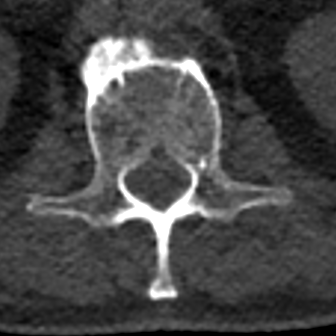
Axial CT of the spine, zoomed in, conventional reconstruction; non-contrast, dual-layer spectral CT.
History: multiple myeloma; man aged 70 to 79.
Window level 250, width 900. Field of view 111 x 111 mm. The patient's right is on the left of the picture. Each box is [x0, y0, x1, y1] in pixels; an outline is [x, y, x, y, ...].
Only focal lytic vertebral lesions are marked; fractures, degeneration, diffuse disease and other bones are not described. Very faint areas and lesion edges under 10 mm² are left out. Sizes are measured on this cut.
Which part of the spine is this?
The slice lies in the lumbar spine.
Vertebra: [27, 37, 292, 299].
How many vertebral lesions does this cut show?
Two lytic lesions.
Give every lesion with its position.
Lytic lesion, 7 by 5 mm, at [100, 115, 114, 136].
Lytic lesion, 9 by 4 mm, at [122, 132, 138, 154].